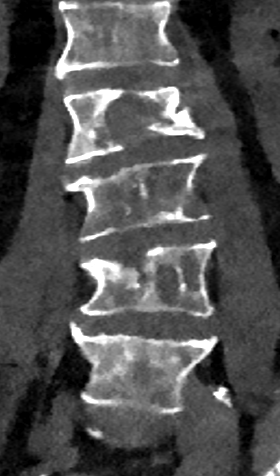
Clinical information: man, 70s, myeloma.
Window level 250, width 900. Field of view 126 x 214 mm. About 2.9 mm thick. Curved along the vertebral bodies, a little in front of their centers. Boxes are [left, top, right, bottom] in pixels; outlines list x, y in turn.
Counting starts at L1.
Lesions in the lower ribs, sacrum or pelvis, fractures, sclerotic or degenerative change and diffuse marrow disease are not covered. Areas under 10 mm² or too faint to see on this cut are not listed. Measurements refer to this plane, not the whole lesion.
Spine CT, coronal reformat, monoenergetic 40 keV image; low-dose technique without contrast.
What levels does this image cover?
Vertebrae in view: L1 to L5.
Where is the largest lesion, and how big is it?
36 mm lytic lesion, outline [123, 94, 133, 94, 144, 101, 159, 103, 162, 110, 158, 115, 171, 122, 161, 124, 151, 118, 145, 128, 127, 142, 109, 140, 105, 146, 99, 146, 94, 141, 98, 129, 105, 124, 105, 111].
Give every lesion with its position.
36 mm lytic lesion, outline [123, 94, 133, 94, 144, 101, 159, 103, 162, 110, 158, 115, 171, 122, 161, 124, 151, 118, 145, 128, 127, 142, 109, 140, 105, 146, 99, 146, 94, 141, 98, 129, 105, 124, 105, 111].
24 mm lytic lesion, in 2 parts (size of the first), [144, 164, 188, 202] and [105, 187, 143, 226].
9 mm lytic lesion, at [183, 200, 203, 217].
14 mm lytic lesion, in 2 parts (size of the first), [105, 281, 134, 306] and [137, 266, 149, 283].
19 mm lytic lesion, in 2 parts (size of the first), [156, 265, 177, 305] and [181, 252, 199, 290].
10 mm lytic lesion, at [133, 362, 149, 384].
8 mm lytic lesion, at [178, 351, 190, 366].